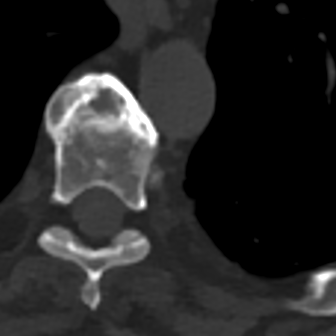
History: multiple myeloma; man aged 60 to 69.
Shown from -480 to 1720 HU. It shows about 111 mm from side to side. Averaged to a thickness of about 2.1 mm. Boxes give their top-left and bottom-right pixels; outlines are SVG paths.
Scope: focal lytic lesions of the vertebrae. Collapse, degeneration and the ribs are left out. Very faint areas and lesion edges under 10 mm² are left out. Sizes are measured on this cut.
Axial CT of the spine, zoomed in, virtual monoenergetic reconstruction at 40 keV; low-dose, no contrast.
Region: thoracic spine.
The vertebra's cross-section is at x1=40 y1=88 x2=155 y2=277.
Lesions:
No lytic lesion was outlined on this cut.